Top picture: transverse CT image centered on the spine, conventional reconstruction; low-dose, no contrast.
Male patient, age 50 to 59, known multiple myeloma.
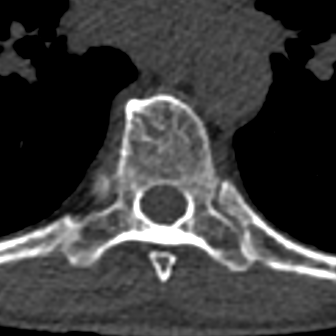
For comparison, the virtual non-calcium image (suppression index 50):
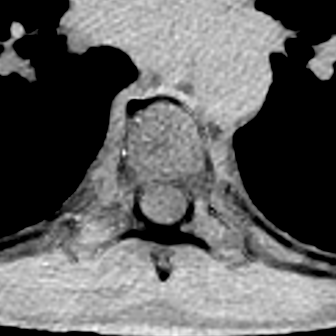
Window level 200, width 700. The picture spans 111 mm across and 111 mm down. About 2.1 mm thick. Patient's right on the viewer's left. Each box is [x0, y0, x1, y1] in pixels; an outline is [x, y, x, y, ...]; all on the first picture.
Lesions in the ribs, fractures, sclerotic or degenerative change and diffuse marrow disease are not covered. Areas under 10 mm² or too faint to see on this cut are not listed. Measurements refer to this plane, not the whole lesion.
The slice lies in the thoracic spine.
Vertebra: [65, 94, 251, 270].
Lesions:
- Focal lytic lesion, 9 x 4 mm, at [142, 116, 165, 137].
- Focal lytic lesion, 14 x 6 mm, outline [181, 111, 184, 111, 196, 125, 196, 133, 202, 140, 201, 148, 195, 151, 192, 150, 189, 137, 181, 127, 178, 127, 178, 114]; about 80 HU inside.